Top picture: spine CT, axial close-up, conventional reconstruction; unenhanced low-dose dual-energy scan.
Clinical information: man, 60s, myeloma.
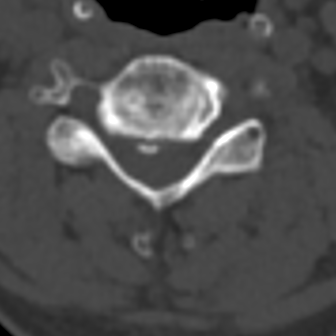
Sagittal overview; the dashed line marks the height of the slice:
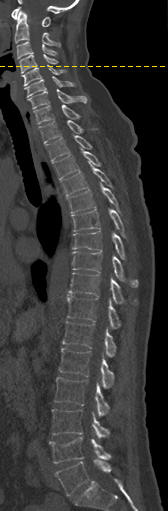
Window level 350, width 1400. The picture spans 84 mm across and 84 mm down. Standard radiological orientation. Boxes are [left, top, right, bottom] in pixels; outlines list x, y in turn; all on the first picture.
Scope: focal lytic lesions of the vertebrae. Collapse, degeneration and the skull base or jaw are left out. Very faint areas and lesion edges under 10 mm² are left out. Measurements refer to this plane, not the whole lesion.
The slice cuts parts of C4 and C5.
Findings:
No focal lytic lesion is marked on this image.